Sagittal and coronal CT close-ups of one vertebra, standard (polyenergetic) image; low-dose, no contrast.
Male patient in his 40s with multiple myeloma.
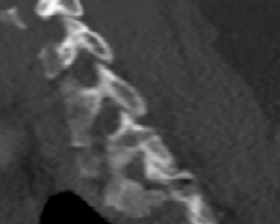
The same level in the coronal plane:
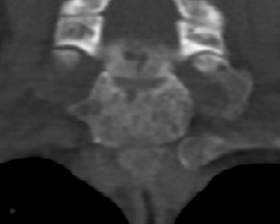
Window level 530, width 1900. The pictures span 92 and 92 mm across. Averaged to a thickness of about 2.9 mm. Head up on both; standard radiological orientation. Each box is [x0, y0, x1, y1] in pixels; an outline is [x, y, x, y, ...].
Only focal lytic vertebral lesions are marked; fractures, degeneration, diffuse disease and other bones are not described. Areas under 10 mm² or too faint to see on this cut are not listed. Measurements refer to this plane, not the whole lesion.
The pictures show the cervical and thoracic spine.
Centered on C7. Neighbors in view: C5, C6, T1 and T2.
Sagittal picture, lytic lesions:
0.6 x 0.5 cm focal osteolytic lesion, at [68, 104, 86, 118].
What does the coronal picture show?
0.5 x 0.3 cm focal osteolytic lesion, at [91, 101, 101, 114].
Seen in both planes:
Sagittal [68, 104, 86, 118] matches coronal [91, 101, 101, 114]; AP 6 mm, transverse 3 mm, craniocaudal 5 mm.